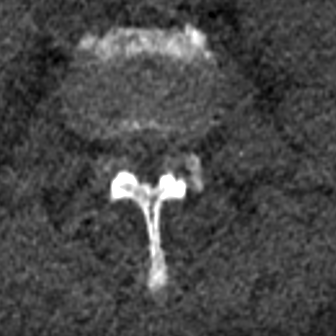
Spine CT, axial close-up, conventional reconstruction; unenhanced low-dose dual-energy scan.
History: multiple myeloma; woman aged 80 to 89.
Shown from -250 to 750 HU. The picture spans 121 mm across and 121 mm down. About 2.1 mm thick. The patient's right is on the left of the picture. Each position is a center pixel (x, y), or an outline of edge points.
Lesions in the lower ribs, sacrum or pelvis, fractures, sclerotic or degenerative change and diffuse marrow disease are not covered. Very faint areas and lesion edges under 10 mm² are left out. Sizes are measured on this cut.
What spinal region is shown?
The slice lies in the lumbar spine.
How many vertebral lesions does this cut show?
No focal lytic lesion is marked on this image.